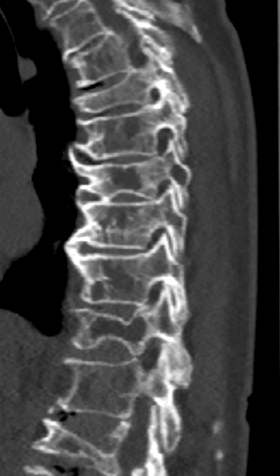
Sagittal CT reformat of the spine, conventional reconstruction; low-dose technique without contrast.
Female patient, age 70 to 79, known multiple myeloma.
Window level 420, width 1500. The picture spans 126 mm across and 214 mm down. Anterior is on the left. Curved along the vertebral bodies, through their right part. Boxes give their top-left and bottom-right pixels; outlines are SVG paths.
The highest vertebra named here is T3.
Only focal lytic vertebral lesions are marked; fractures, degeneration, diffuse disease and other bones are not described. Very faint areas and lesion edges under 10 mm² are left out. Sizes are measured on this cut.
The image shows T3 to L2.
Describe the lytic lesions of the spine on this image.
Focal lytic lesion, partly visible, at x1=42 y1=0 x2=52 y2=6.
Focal lytic lesion, 10 mm, at x1=123 y1=117 x2=137 y2=138; mean about 20 HU.
Focal lytic lesion, 15 mm, at x1=112 y1=168 x2=140 y2=189; mean about 20 HU.
Focal lytic lesion, 17 mm, outline M111 207H134L135 211L126 212L123 227H120L117 224V217L115 214L109 218V222L103 227L100 221L108 217V210Z; mean about 60 HU.
Focal lytic lesion, 19 mm, seen as 2 separate areas, of which the first was measured, x1=104 y1=261 x2=133 y2=294 and x1=91 y1=281 x2=103 y2=299; mean about 40 HU.
Focal lytic lesion, 16 mm, seen as 3 separate areas, of which the first was measured, x1=91 y1=317 x2=126 y2=337, x1=127 y1=320 x2=144 y2=341 and x1=152 y1=318 x2=167 y2=329; mean about -10 HU.
Focal lytic lesion, 13 mm, at x1=78 y1=373 x2=96 y2=401; mean about 10 HU.
Focal lytic lesion, 9 mm, at x1=60 y1=439 x2=78 y2=452.